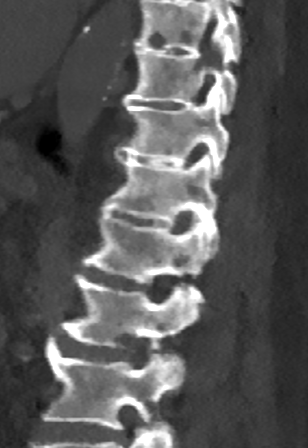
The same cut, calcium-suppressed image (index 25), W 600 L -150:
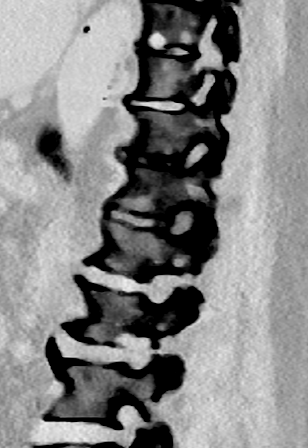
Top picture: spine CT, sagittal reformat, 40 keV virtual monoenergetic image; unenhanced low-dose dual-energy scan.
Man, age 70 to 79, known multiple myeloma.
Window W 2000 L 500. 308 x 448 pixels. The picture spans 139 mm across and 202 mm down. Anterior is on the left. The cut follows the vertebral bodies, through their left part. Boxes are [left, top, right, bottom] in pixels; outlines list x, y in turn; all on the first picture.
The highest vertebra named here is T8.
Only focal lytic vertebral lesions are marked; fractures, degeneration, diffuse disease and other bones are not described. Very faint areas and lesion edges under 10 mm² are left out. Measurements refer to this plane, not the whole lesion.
The image shows T8 to L3.
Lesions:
Focal osteolytic lesion, 8 by 7 mm, at [149, 33, 165, 47]. 6 by 4 mm focal osteolytic lesion, at [181, 32, 190, 43]. Focal osteolytic lesion, 5 by 3 mm, at [194, 60, 203, 69]. 8 by 5 mm focal osteolytic lesion, at [114, 334, 131, 345].
In all, four focal osteolytic lesions on this image.